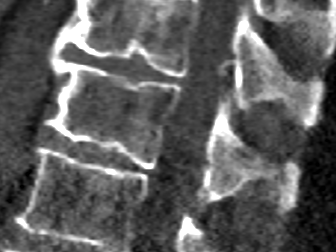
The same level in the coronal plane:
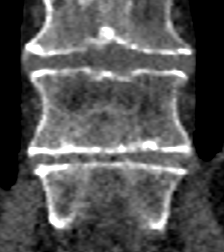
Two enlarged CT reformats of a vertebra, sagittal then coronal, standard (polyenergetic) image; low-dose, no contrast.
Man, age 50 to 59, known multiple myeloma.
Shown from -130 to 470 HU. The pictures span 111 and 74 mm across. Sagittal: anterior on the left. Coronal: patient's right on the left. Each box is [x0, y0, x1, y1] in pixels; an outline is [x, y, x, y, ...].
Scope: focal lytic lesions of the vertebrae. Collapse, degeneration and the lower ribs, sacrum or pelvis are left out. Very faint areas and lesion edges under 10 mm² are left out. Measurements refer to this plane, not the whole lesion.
The pictures show the thoracic and lumbar spine.
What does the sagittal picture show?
| Finding | Size | Location |
|---|---|---|
| lytic lesion | partly shown | [98, 0, 120, 9] |
| lytic lesion | 0.6 x 0.4 cm | in 2 parts (size of the first), [148, 111, 164, 124] and [124, 100, 135, 112] |
| lytic lesion | 1.2 x 0.9 cm | [53, 178, 84, 208] |
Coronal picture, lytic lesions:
| Finding | Size | Location |
|---|---|---|
| lytic lesion | 1.6 x 0.7 cm | [67, 87, 114, 110] |
| lytic lesion | 1.2 x 0.7 cm | [56, 180, 76, 214] |